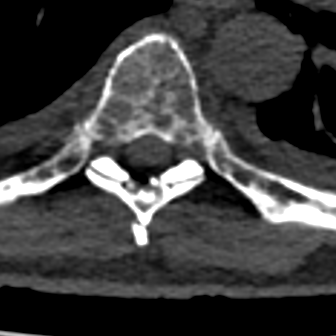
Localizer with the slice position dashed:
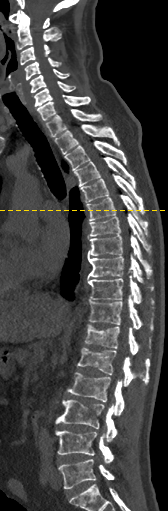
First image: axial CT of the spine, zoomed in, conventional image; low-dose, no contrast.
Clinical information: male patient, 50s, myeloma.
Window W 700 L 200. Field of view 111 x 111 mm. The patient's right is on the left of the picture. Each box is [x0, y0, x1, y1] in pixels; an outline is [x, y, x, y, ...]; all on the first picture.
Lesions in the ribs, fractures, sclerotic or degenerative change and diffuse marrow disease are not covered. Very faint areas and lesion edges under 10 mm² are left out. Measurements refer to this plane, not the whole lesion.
The slice cuts parts of T6 and T7.
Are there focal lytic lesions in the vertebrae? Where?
14 by 9 mm lytic lesion, in 2 parts (size of the first), [100, 100, 131, 138] and [114, 69, 151, 95]. Lytic lesion, 18 by 16 mm, in 2 parts (size of the first), [146, 78, 194, 128] and [175, 126, 197, 142]. Lytic lesion, 6 by 3 mm, at [158, 46, 174, 62].
Total: three lytic lesions. Largest: 18 by 16 mm.